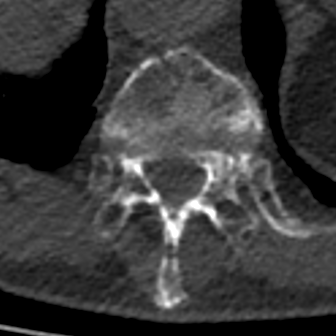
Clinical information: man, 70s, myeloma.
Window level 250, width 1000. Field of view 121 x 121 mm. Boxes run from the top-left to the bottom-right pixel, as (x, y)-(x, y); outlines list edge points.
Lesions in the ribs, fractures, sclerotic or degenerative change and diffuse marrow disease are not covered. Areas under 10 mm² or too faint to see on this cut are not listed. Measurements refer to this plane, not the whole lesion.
Axial CT of the spine, zoomed in, conventional image; low-dose, no contrast.
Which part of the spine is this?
Region: thoracic spine.
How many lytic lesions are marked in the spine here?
One focal osteolytic lesion.
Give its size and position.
- Focal osteolytic lesion, 7 x 5 mm, seen as 2 separate areas, of which the first was measured, (195, 72)-(211, 86) and (222, 94)-(231, 104).